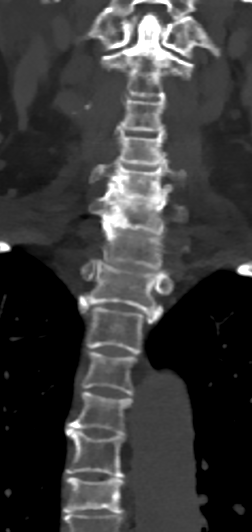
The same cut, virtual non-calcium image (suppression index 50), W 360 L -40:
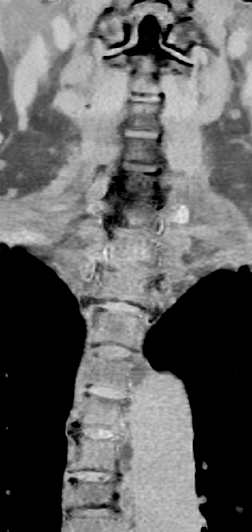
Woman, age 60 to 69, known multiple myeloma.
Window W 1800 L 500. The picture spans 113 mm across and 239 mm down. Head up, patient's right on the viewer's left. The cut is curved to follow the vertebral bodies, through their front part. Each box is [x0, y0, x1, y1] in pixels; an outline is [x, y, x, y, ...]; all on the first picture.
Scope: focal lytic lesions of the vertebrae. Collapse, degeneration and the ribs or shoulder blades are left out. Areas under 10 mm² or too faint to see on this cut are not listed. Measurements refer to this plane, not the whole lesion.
First image: coronal CT reformat of the spine, virtual monoenergetic reconstruction at 40 keV; low-dose, no contrast.
Vertebrae in view: C1 to T7.
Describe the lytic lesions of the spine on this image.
6 x 3 mm lytic lesion, at [138, 77, 145, 89]. Lytic lesion, 7 x 6 mm, at [139, 59, 151, 72]. 10 x 7 mm lytic lesion, at [134, 106, 152, 125]. 10 x 6 mm lytic lesion, at [126, 211, 147, 223]. Lytic lesion, 13 x 7 mm, seen as 2 separate areas, of which the first was measured, outline [103, 315, 111, 316, 112, 322, 109, 325, 109, 328, 105, 330, 109, 336, 105, 340, 93, 339, 98, 320, 100, 320] and [124, 317, 136, 344]. Lytic lesion, 10 x 8 mm, at [107, 365, 125, 385]. 9 x 6 mm lytic lesion, at [84, 406, 98, 423]. Lytic lesion, 12 x 7 mm, at [89, 443, 113, 458].
Summary: eight lytic lesions.